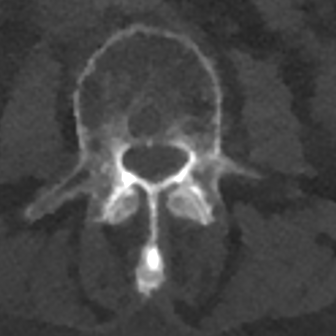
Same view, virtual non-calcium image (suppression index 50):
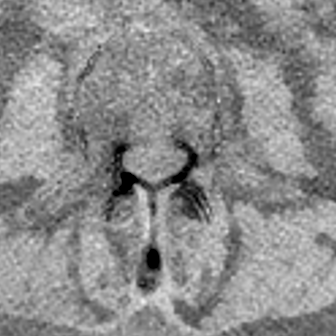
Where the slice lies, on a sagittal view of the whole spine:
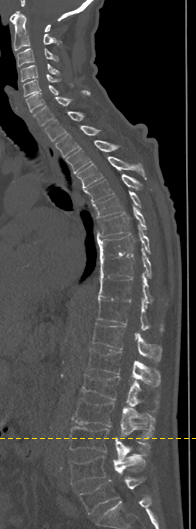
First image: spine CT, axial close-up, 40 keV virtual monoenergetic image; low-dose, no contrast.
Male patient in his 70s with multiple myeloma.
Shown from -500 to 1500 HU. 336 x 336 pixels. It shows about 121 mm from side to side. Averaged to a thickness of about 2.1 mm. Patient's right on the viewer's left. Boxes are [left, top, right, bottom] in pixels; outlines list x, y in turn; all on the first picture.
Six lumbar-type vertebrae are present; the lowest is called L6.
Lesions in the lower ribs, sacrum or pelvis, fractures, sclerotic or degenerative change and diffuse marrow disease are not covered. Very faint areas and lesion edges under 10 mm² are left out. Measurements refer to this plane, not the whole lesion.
The slice cuts parts of L3 and L4.
The vertebra's cross-section is at [28, 24, 253, 239].
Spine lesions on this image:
- Focal lytic lesion, 4.9 x 3.4 cm, seen as 3 separate areas, of which the first was measured, outline [137, 32, 177, 40, 184, 54, 197, 57, 198, 66, 206, 73, 200, 97, 213, 105, 212, 110, 203, 117, 191, 115, 185, 106, 185, 93, 164, 82, 159, 69, 148, 64, 148, 77, 127, 106, 123, 95, 131, 88, 130, 76, 120, 72, 116, 81, 108, 70, 102, 72, 105, 106, 100, 121, 92, 129, 83, 124, 79, 100, 82, 82, 95, 71, 108, 48], [128, 103, 159, 137] and [193, 122, 205, 131].